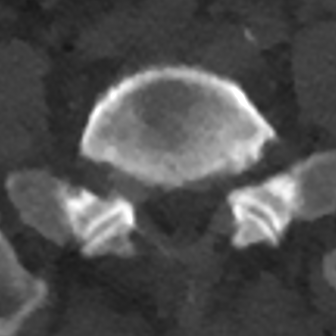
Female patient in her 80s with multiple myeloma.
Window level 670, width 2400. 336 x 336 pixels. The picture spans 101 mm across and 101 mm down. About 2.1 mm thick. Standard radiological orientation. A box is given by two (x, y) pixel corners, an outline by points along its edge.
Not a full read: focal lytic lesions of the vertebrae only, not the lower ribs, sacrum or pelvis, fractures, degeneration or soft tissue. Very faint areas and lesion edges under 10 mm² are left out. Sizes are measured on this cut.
Axial CT slice, enlarged on the vertebra, virtual monoenergetic reconstruction at 40 keV; unenhanced low-dose dual-energy scan.
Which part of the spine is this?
Region: lumbar spine.
Vertebra: (83, 68)-(277, 254).
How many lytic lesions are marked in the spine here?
No lytic lesion was outlined on this cut.